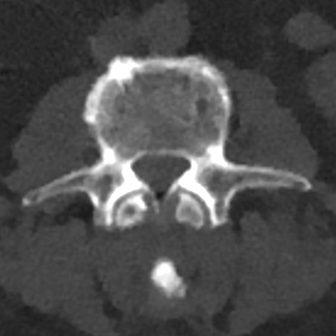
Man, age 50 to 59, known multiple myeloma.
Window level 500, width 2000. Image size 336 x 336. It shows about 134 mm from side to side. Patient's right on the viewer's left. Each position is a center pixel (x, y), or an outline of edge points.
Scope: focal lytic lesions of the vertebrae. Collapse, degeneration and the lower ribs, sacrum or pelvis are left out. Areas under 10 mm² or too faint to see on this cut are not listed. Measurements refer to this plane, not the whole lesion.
Spine CT, axial close-up, 40 keV virtual monoenergetic image; non-contrast, dual-layer spectral CT.
Lumbar spine.
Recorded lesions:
Lytic lesion, 6 x 5 mm, seen as 2 separate areas, of which the first was measured, center (201, 106) and center (184, 82).
In all, one lytic lesion on this image.